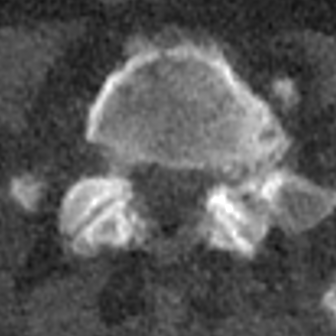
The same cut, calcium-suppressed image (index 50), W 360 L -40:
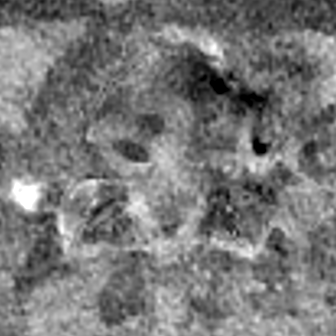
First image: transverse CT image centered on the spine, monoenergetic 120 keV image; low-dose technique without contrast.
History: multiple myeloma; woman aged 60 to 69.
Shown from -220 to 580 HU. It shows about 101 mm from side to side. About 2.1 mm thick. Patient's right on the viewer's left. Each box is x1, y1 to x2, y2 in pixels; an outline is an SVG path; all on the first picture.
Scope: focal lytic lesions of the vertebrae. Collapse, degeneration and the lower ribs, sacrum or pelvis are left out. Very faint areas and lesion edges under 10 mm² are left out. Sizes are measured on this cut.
Region: lumbar spine.
The vertebra's cross-section is at x1=73 y1=46 x2=290 y2=253.
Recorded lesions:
No focal lytic lesion is marked on this image.